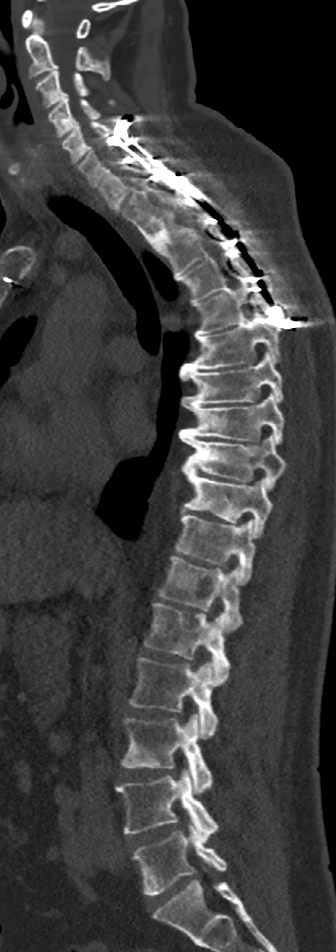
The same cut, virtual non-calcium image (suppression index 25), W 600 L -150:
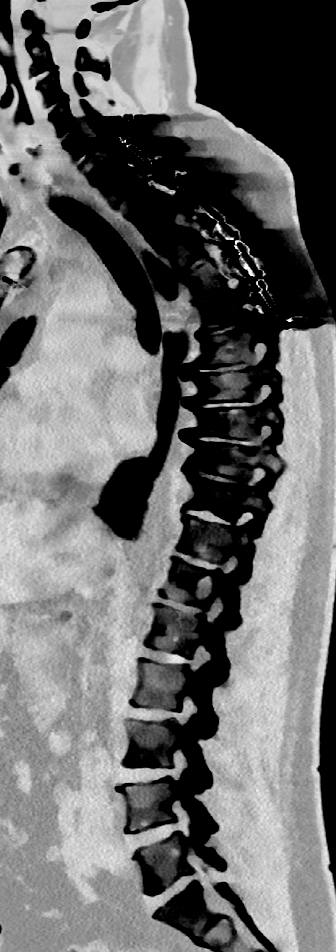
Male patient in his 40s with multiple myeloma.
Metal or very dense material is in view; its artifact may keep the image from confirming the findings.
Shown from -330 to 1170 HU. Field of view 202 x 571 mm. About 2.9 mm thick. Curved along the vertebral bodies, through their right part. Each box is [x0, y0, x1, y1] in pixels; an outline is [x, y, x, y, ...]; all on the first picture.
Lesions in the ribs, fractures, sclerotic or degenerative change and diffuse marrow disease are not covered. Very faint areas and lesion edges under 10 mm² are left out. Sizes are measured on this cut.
First image: sagittal CT reformat of the spine, standard (polyenergetic) image; non-contrast, dual-layer spectral CT.
The image shows C1 to L5.
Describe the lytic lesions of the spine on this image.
14 x 8 mm osteolytic lesion, at [196, 576, 211, 598]. 4 x 3 mm osteolytic lesion, at [167, 624, 172, 629].
Summary: two osteolytic lesions. Largest: 14 x 8 mm.